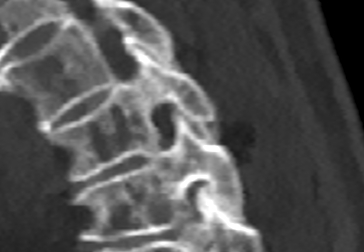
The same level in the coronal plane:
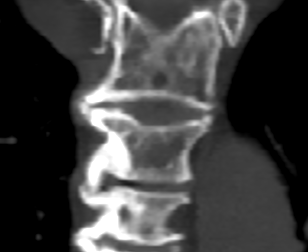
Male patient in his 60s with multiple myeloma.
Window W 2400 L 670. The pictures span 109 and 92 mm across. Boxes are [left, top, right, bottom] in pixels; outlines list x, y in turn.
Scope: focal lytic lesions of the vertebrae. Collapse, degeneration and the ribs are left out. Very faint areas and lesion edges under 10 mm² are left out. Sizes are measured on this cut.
Two enlarged CT reformats of a vertebra, sagittal then coronal, 40 keV virtual monoenergetic image; low-dose technique without contrast.
The pictures show the thoracic spine.
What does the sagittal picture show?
[{"label": "osteolytic lesion", "size": "12 x 8 mm", "location": "outline [50, 55, 58, 57, 62, 62, 61, 71, 53, 76, 56, 89, 39, 90, 34, 67]"},
{"label": "osteolytic lesion", "size": "18 x 12 mm", "location": "outline [113, 106, 117, 106, 126, 118, 137, 114, 140, 124, 128, 128, 131, 139, 123, 150, 116, 151, 108, 160, 100, 160, 99, 154, 90, 144, 93, 138, 90, 134, 90, 124, 97, 123, 105, 131, 105, 135, 110, 137, 116, 129, 112, 118]"},
{"label": "osteolytic lesion", "size": "10 x 7 mm", "location": "seen as 2 separate areas, of which the first was measured, outline [119, 205, 131, 207, 128, 221, 133, 226, 107, 230, 112, 225, 109, 221, 112, 210] and [126, 184, 142, 202]"},
{"label": "osteolytic lesion", "size": "6 x 4 mm", "location": "[152, 208, 170, 222]"}]
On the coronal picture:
[{"label": "osteolytic lesion", "size": "11 x 6 mm", "location": "outline [136, 31, 146, 37, 146, 52, 125, 64, 121, 56, 125, 50, 133, 46, 131, 37]"},
{"label": "osteolytic lesion", "size": "5 x 4 mm", "location": "[154, 72, 166, 87]"},
{"label": "osteolytic lesion", "size": "7 x 4 mm", "location": "[165, 46, 179, 67]"},
{"label": "osteolytic lesion", "size": "9 x 6 mm", "location": "outline [198, 75, 205, 78, 202, 87, 205, 92, 203, 101, 197, 99, 192, 86, 184, 82, 185, 79]"},
{"label": "osteolytic lesion", "size": "17 x 10 mm", "location": "outline [175, 136, 182, 137, 182, 149, 176, 159, 165, 166, 163, 172, 159, 173, 152, 167, 136, 167, 133, 164, 133, 152, 147, 149, 153, 142, 153, 137, 167, 142]"}]
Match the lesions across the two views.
Sagittal [34, 55, 62, 90] matches coronal [184, 75, 205, 101]; AP 8 mm, transverse 6 mm, craniocaudal 11 mm.
The lesion at [90, 106, 140, 160] (sagittal) is the one at [133, 136, 183, 173] (coronal): 15 mm front to back, 15 mm side to side, 16 mm tall.